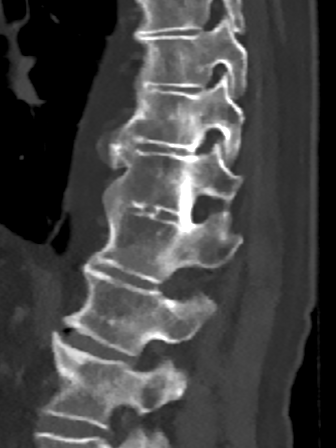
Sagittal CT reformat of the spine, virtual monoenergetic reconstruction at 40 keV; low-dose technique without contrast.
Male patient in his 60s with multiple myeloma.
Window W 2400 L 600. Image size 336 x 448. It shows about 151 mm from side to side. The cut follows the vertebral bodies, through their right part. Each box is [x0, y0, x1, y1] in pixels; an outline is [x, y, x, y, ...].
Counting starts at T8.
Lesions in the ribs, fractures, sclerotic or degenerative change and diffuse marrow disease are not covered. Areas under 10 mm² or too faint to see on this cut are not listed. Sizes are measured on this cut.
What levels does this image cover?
The image shows T8 to L3.
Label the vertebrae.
T8: [135, 0, 244, 33]; T9: [137, 18, 246, 93]; T10: [111, 75, 244, 158]; T11: [104, 143, 242, 230]; T12: [87, 205, 242, 283]; L1: [65, 267, 214, 355]; L2: [44, 333, 185, 447]; L3: [35, 430, 146, 447]
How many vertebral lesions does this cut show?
Four focal lytic lesions.
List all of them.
- 24 mm focal lytic lesion, outline [152, 156, 164, 156, 174, 161, 166, 169, 166, 173, 162, 165, 156, 168, 157, 170, 151, 184, 149, 197, 144, 199, 138, 198, 130, 189, 139, 186, 135, 182, 132, 172, 137, 167, 137, 164, 141, 162, 141, 158, 149, 158].
- 23 mm focal lytic lesion, at [117, 215, 164, 247].
- 25 mm focal lytic lesion, in 2 parts (size of the first), outline [113, 288, 125, 288, 133, 296, 140, 295, 144, 301, 149, 302, 149, 305, 144, 304, 144, 308, 140, 306, 135, 307, 133, 298, 129, 299, 127, 296, 122, 296, 120, 298, 121, 303, 125, 304, 131, 311, 127, 317, 129, 321, 126, 321, 125, 316, 117, 317, 113, 315, 107, 318, 101, 315, 97, 308, 94, 307, 95, 298, 100, 292, 109, 292] and [100, 321, 110, 339].
- 7 mm focal lytic lesion, at [143, 391, 155, 404].